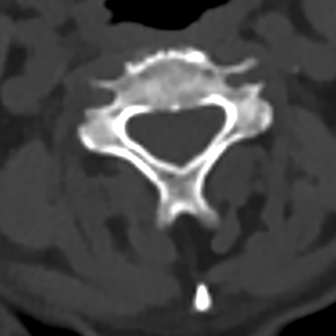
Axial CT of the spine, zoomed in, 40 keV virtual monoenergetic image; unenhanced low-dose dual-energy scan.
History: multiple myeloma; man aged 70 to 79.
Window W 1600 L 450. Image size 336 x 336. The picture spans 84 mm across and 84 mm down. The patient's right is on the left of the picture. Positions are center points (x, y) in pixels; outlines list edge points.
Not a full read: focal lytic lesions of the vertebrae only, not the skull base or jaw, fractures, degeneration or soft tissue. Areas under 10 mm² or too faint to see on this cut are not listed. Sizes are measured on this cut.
The slice lies in the cervical spine.
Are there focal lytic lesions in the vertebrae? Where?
No focal lytic lesion is marked on this image.